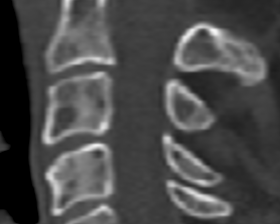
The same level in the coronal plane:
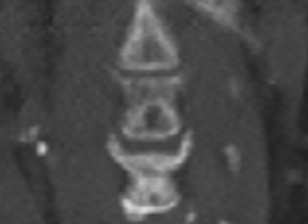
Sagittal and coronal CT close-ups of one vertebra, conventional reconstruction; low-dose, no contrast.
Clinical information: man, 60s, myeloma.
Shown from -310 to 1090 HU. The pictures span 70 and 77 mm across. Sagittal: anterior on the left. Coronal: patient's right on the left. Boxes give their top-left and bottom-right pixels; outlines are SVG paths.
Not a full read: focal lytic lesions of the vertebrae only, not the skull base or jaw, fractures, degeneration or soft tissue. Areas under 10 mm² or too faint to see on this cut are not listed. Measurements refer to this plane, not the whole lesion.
Region: cervical spine.
Centered on C3. Also in view: C2, C4 and C5.
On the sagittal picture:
| Label | Size on this cut | Position |
|---|---|---|
| osteolytic lesion | partly visible | x1=73 y1=0 x2=91 y2=21 |
| osteolytic lesion | 8 x 4 mm | x1=54 y1=108 x2=72 y2=134 |
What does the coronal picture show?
| Finding | Size | Location |
|---|---|---|
| osteolytic lesion | 7 x 5 mm | x1=143 y1=106 x2=165 y2=131 |
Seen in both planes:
The lesion at x1=54 y1=108 x2=72 y2=134 (sagittal) is the one at x1=143 y1=106 x2=165 y2=131 (coronal): 5 mm front to back, 6 mm side to side, 7 mm tall.